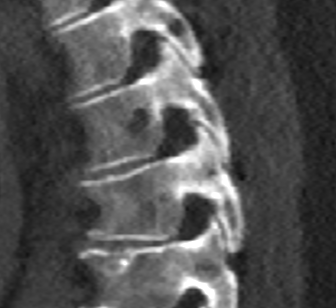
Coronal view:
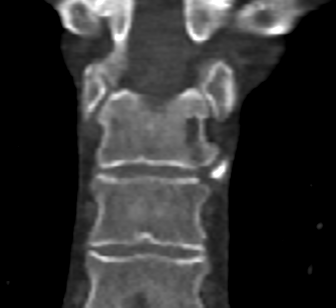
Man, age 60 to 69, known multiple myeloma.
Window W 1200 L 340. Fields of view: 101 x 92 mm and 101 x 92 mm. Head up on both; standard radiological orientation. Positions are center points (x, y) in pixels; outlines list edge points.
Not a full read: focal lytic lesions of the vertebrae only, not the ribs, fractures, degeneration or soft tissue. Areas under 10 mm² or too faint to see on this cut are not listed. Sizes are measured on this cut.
Two enlarged CT reformats of a vertebra, sagittal then coronal, standard (polyenergetic) image; low-dose, no contrast.
The pictures show the thoracic spine.
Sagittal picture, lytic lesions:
| Finding | Size | Location |
|---|---|---|
| focal lytic lesion | 8 x 5 mm | outline (137, 109) (145, 110) (148, 121) (135, 135) (127, 129) (127, 124) (133, 119) (133, 113) |
| focal lytic lesion | 5 x 5 mm | center (147, 211) |
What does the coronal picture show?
| Label | Size on this cut | Position |
|---|---|---|
| focal lytic lesion | 8 x 4 mm | center (191, 130) |
| focal lytic lesion | partly shown | center (138, 299) |
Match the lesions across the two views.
The lesion at center (137, 122) (sagittal) is the one at center (191, 130) (coronal): 6 mm front to back, 4 mm side to side, 8 mm tall.